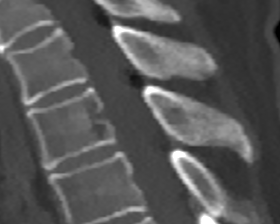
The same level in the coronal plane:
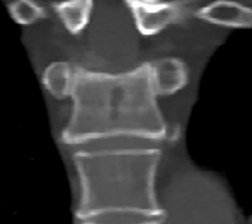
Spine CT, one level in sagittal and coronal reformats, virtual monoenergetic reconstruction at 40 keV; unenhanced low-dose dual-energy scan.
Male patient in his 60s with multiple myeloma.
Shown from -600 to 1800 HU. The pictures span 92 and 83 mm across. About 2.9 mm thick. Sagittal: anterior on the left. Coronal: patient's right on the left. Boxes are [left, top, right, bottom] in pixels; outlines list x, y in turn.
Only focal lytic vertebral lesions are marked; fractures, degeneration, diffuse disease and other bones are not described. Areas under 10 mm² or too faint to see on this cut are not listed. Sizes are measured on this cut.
The pictures show the thoracic spine.
Centered on T4. Neighbors in view: T2, T3 and T5.
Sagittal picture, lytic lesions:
Lytic lesion, 13 x 6 mm, at [86, 101, 105, 138].
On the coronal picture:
10 x 4 mm lytic lesion, at [110, 87, 123, 117].
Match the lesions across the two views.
The lesion at [86, 101, 105, 138] (sagittal) is the one at [110, 87, 123, 117] (coronal): 6 mm front to back, 4 mm side to side, 12 mm tall.